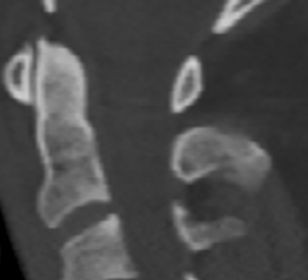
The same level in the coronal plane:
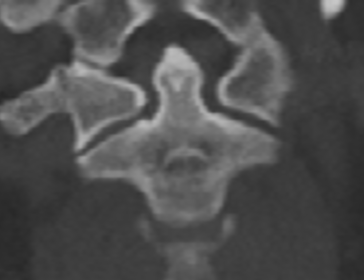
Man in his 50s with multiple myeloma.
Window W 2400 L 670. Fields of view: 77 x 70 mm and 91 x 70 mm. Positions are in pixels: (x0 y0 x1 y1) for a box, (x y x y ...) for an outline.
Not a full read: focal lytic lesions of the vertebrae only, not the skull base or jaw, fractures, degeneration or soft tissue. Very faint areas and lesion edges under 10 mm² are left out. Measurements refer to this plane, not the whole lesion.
Spine CT, one level in sagittal and coronal reformats, standard (polyenergetic) image; unenhanced low-dose dual-energy scan.
The pictures show the cervical spine.
The pictures are centered on C2. Neighbors in view: C1 and C3.
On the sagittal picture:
No lytic lesion was outlined on this cut.
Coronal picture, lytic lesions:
No lytic lesion was outlined on this cut.